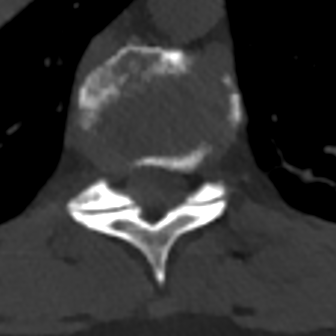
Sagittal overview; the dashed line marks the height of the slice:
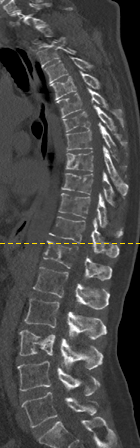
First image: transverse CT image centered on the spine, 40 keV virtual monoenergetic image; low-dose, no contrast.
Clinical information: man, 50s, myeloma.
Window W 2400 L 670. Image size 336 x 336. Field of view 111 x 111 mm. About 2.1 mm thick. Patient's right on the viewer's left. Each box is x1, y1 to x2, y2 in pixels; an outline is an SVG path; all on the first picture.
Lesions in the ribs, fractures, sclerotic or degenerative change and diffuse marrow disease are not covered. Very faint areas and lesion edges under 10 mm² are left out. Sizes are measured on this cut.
Levels in the slice: T11 and T12.
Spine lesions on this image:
| Finding | Size | Location |
|---|---|---|
| lytic lesion | 15 by 7 mm | outline M127 53L156 57L146 69H142L141 63L133 58L128 64V71L117 74L115 68L120 58Z |